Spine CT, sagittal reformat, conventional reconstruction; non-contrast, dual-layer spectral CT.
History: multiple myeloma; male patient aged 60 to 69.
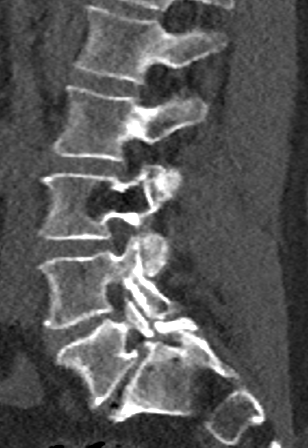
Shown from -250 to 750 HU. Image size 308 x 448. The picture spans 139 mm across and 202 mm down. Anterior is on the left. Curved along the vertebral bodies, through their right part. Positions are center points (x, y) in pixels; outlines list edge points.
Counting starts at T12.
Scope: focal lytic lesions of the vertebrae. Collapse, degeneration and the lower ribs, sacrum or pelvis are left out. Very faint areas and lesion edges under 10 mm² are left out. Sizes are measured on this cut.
The image shows T12 to L5.
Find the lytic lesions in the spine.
- 28 mm focal lytic lesion, outline (101, 181) (106, 183) (109, 191) (116, 193) (137, 192) (143, 196) (147, 205) (138, 210) (101, 212) (97, 220) (89, 217) (85, 212) (85, 205) (90, 191) (98, 186); attenuation near -80 HU.
- 7 mm focal lytic lesion, at center (82, 271).